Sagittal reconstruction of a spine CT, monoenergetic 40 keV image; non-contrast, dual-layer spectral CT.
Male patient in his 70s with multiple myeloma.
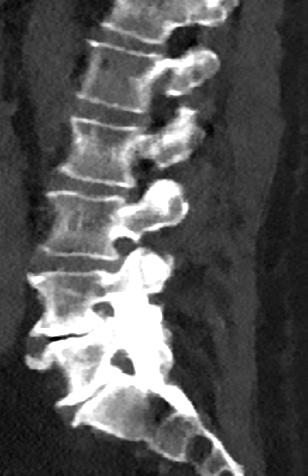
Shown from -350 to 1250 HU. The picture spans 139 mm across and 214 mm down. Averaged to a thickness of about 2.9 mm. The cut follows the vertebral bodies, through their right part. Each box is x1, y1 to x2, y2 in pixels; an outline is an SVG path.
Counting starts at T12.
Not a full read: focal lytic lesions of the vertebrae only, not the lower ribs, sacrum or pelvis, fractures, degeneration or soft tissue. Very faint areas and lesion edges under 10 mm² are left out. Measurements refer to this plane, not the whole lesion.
The image shows T12 to L5.
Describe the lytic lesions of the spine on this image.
Focal osteolytic lesion, 13 by 8 mm, at x1=83 y1=206 x2=104 y2=231.
Summary: one focal osteolytic lesion.